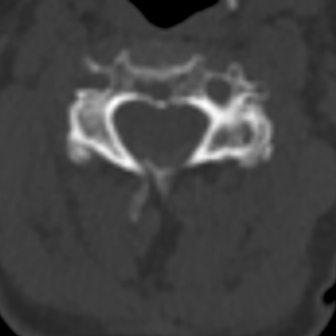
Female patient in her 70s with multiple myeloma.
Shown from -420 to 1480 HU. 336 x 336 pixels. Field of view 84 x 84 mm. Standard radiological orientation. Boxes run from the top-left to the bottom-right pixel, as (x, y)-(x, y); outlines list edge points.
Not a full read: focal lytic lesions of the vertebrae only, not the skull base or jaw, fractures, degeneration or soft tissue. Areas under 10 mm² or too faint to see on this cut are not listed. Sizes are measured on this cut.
Transverse CT image centered on the spine, conventional reconstruction; low-dose, no contrast.
The slice lies in the cervical spine.
Vertebra: (64, 51)-(273, 215).
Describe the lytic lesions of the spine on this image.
| Finding | Size | Location |
|---|---|---|
| osteolytic lesion | 9 x 5 mm | (137, 81)-(171, 100) |